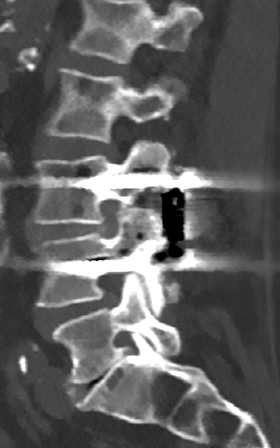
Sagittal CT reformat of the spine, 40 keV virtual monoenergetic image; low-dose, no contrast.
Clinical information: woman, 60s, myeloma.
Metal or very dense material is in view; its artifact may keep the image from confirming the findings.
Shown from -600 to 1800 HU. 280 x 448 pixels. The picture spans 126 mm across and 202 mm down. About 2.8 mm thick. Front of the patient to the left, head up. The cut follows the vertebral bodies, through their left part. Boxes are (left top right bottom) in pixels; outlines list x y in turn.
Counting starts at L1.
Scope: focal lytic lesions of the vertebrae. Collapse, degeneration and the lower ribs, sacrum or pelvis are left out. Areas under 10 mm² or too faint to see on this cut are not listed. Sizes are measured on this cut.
Vertebrae in view: L1 to L5.
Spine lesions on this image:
Focal lytic lesion, 6 mm, at (78 78 91 91). Focal lytic lesion, 6 mm, at (73 204 82 215).
Summary: two focal lytic lesions.